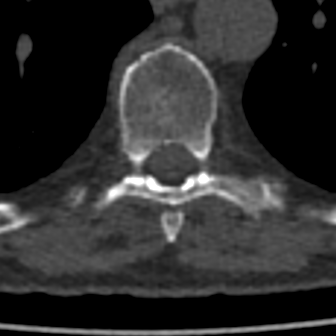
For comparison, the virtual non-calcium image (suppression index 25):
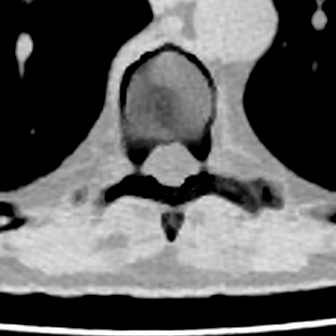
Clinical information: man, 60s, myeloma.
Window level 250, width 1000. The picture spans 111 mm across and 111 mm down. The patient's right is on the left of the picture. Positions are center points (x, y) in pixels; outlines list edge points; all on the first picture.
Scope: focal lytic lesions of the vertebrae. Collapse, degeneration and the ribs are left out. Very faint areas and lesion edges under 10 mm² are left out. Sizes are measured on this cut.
Top picture: axial CT of the spine, zoomed in, standard (polyenergetic) image; non-contrast, dual-layer spectral CT.
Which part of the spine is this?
Region: thoracic spine.
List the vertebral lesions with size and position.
No lytic lesion was outlined on this cut.